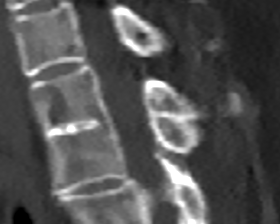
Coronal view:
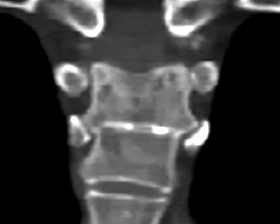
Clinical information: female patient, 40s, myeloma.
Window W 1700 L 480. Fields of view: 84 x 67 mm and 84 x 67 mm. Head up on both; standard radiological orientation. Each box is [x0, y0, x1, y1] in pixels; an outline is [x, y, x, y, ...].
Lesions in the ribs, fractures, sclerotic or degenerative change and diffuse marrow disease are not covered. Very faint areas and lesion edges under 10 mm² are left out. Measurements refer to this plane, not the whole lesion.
Spine CT, one level in sagittal and coronal reformats, virtual monoenergetic reconstruction at 40 keV; non-contrast, dual-layer spectral CT.
The pictures show the thoracic spine.
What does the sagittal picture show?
Osteolytic lesion, 11 by 5 mm, at [48, 89, 66, 124]. 6 by 3 mm osteolytic lesion, at [86, 105, 102, 120].
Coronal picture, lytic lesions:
Osteolytic lesion, 8 by 3 mm, at [130, 109, 155, 120]. Osteolytic lesion, 6 by 4 mm, at [104, 135, 119, 152].
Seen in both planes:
The lesion at [86, 105, 102, 120] (sagittal) is the one at [130, 109, 155, 120] (coronal): 5 mm front to back, 8 mm side to side, 5 mm tall.